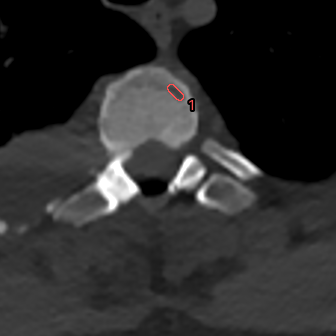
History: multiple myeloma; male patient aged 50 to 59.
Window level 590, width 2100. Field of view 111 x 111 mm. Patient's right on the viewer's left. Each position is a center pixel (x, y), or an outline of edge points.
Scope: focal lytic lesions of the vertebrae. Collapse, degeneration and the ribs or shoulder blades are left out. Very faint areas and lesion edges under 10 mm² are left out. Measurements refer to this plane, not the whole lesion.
Transverse CT image centered on the spine, monoenergetic 40 keV image; low-dose, no contrast.
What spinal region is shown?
Region: thoracic spine.
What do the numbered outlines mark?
1. Focal osteolytic lesion, 6 x 2 mm, at center (175, 92).